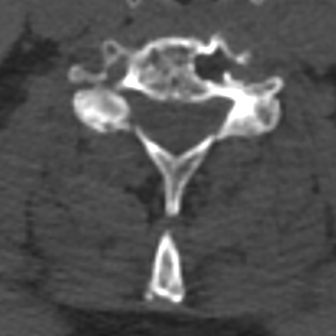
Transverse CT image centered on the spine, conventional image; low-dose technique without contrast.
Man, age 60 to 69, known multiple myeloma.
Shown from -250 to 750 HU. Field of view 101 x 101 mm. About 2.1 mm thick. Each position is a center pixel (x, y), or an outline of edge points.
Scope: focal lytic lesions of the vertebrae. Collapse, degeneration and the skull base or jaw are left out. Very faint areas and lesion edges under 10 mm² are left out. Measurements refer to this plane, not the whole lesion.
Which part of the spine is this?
Cervical spine.
The slice cuts parts of C5, C6 and C7.
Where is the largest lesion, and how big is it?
11 mm focal osteolytic lesion, at center (212, 65).